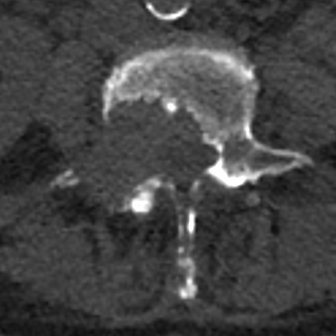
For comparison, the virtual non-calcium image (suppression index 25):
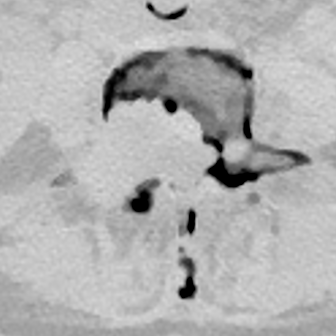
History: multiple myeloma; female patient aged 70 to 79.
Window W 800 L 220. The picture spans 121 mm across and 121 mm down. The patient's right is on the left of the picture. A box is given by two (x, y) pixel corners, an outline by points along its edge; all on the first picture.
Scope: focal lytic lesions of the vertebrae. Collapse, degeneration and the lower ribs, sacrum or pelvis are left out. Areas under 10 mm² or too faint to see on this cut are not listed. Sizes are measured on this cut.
Top picture: axial CT of the spine, zoomed in, conventional image; non-contrast, dual-layer spectral CT.
The slice lies in the lumbar spine.
Vertebra: (52, 47)-(309, 298).
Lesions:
[{"label": "osteolytic lesion", "size": "29 mm", "location": "outline (139, 98) (147, 103) (158, 99) (169, 117) (180, 109) (188, 112) (192, 119) (199, 123) (201, 130) (199, 137) (194, 138) (177, 130) (160, 129) (155, 124) (128, 113) (124, 108) (125, 104)"}]